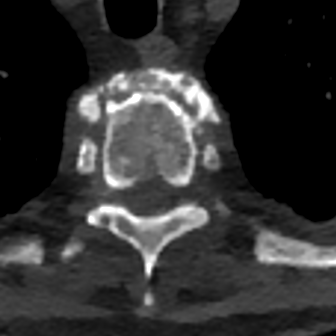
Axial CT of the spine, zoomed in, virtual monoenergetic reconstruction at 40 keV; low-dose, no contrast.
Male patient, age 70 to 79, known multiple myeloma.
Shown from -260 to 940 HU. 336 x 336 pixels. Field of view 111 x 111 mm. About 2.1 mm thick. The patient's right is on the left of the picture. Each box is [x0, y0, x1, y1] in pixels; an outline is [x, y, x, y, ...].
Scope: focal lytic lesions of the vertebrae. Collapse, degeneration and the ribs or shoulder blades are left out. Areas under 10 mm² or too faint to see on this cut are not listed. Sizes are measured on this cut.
The slice lies in the thoracic spine.
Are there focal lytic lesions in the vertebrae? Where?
No lytic lesion is recorded on this cut.